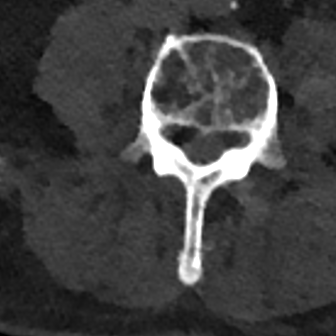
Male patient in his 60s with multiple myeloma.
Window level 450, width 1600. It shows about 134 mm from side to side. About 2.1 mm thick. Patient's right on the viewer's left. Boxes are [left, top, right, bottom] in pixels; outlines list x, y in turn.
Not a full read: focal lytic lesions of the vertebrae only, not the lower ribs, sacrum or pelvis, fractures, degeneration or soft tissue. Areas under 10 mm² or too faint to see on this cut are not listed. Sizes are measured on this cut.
Axial CT of the spine, zoomed in, 40 keV virtual monoenergetic image; unenhanced low-dose dual-energy scan.
The slice lies in the lumbar spine.
Vertebra: [128, 35, 282, 283].
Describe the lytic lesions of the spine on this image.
26 x 18 mm lytic lesion, in 6 parts (size of the first), outline [173, 50, 178, 53, 186, 66, 185, 71, 178, 79, 186, 83, 189, 93, 198, 92, 200, 97, 185, 107, 178, 107, 175, 101, 166, 112, 163, 112, 162, 104, 153, 97, 152, 90, 156, 84, 162, 82, 162, 61], [226, 67, 266, 122], [213, 43, 252, 78], [188, 40, 210, 65], [196, 101, 213, 125] and [200, 69, 215, 93].
In all, one lytic lesion on this image.